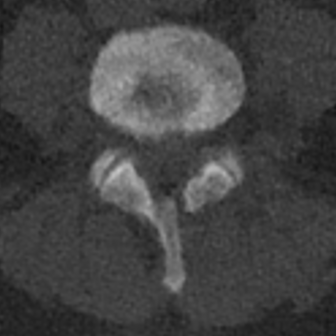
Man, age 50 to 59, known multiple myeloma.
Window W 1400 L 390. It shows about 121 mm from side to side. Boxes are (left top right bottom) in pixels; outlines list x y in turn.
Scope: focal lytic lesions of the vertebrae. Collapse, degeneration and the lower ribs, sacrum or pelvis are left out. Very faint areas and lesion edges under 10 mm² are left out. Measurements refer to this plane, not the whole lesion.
Transverse CT image centered on the spine, 80 keV virtual monoenergetic image; non-contrast, dual-layer spectral CT.
The slice lies in the lumbar spine.
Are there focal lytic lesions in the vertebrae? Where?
No lytic lesion is recorded on this cut.